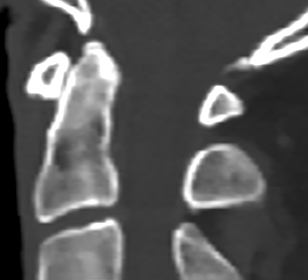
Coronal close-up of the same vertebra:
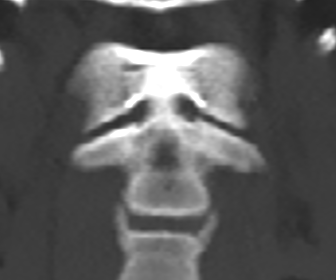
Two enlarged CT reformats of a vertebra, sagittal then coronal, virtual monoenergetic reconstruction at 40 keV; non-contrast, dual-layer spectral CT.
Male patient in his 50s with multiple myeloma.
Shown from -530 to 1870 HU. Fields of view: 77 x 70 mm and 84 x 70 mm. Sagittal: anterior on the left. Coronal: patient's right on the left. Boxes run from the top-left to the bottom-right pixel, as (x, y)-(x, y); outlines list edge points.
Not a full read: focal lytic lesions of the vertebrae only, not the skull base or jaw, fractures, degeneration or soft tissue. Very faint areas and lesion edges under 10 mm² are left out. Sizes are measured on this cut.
The pictures show the cervical spine.
Centered on C2. Also in view: C1 and C3.
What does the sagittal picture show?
0.8 x 0.4 cm lytic lesion, outline (64, 140) (70, 144) (66, 152) (69, 166) (60, 170) (55, 162) (55, 146).
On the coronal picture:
- 0.8 x 0.7 cm lytic lesion, outline (159, 140) (170, 145) (171, 154) (178, 160) (178, 165) (169, 171) (152, 167) (155, 156) (152, 145).
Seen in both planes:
The lesion at (55, 140)-(70, 170) (sagittal) is the one at (152, 140)-(178, 171) (coronal): 4 mm front to back, 7 mm side to side, 8 mm tall.